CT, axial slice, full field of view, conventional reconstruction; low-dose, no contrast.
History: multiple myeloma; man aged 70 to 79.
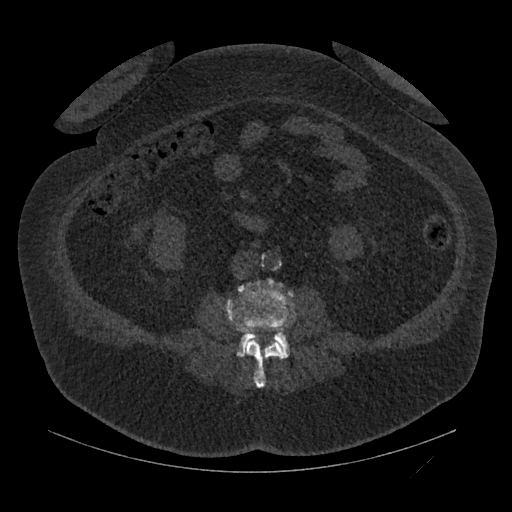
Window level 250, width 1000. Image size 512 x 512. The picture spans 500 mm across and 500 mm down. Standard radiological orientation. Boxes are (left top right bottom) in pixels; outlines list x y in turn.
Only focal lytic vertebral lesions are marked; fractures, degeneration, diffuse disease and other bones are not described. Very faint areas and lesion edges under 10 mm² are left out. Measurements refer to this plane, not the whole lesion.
Lumbar spine.
The slice cuts parts of L3 and L4.
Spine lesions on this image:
No lytic lesion was outlined on this cut.